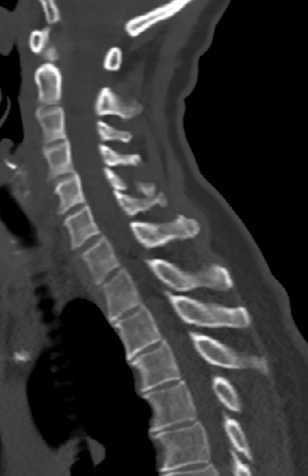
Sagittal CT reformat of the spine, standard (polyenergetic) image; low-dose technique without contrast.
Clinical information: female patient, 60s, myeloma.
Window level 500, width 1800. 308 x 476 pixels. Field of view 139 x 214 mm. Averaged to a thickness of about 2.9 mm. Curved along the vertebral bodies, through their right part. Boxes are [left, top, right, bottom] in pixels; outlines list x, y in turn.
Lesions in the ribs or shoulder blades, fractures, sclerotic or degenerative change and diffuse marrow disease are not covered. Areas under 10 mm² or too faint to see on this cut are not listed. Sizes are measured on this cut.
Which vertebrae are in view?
Vertebrae in view: C1 to T6.
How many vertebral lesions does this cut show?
No lytic lesion is recorded on this cut.